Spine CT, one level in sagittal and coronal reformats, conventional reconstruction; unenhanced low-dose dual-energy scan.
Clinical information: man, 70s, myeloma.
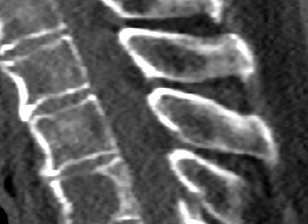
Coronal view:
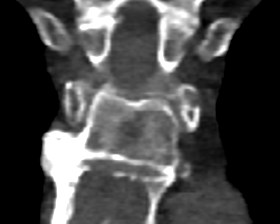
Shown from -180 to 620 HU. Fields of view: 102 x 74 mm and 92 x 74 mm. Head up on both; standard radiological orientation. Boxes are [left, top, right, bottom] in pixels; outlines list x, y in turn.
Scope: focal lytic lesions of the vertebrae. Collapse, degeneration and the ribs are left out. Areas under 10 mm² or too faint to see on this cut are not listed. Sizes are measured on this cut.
Thoracic spine.
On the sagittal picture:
- Osteolytic lesion, 7 x 4 mm, at [43, 7, 56, 27].
- Osteolytic lesion, 10 x 8 mm, at [24, 66, 50, 93]; mean about 80 HU.
- Osteolytic lesion, 8 x 4 mm, at [57, 145, 82, 158].
- Osteolytic lesion, 12 x 4 mm, at [83, 105, 101, 136].
- Osteolytic lesion, partly visible, at [64, 174, 118, 223]; mean about 40 HU.
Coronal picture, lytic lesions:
- Osteolytic lesion, 5 x 3 mm, at [90, 133, 100, 148].
- Osteolytic lesion, 14 x 8 mm, at [119, 111, 145, 145]; mean about 50 HU.
- Osteolytic lesion, partly visible, outline [89, 174, 109, 174, 142, 182, 148, 193, 148, 213, 142, 223, 116, 223, 110, 218, 100, 223, 70, 223, 75, 215, 75, 193]; mean about 40 HU.
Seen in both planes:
Sagittal [83, 105, 101, 136] matches coronal [119, 111, 145, 145]; AP 6 mm, transverse 9 mm, craniocaudal 11 mm.